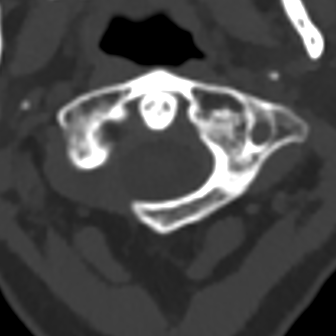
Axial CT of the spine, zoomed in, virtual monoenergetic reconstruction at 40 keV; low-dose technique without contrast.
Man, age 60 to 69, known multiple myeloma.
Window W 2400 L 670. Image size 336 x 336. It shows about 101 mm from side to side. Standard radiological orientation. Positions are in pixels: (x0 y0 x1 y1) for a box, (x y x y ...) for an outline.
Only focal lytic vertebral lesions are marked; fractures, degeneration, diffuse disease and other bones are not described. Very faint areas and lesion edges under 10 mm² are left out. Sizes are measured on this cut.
The slice cuts parts of C1 and C2.
Vertebra: (57 71 306 232).
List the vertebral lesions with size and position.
No lytic lesion was outlined on this cut.